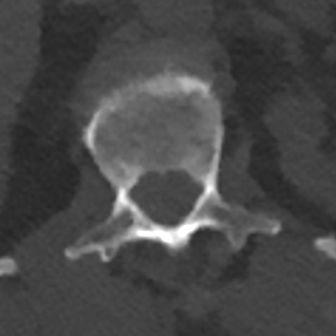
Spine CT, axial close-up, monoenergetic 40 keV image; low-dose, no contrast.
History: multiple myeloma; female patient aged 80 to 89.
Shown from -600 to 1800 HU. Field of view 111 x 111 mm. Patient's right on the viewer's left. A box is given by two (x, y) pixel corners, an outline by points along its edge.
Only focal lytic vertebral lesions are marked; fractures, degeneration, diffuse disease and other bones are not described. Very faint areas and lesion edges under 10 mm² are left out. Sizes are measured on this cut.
The slice lies in the lumbar spine.
Lesions:
No lytic lesion is recorded on this cut.